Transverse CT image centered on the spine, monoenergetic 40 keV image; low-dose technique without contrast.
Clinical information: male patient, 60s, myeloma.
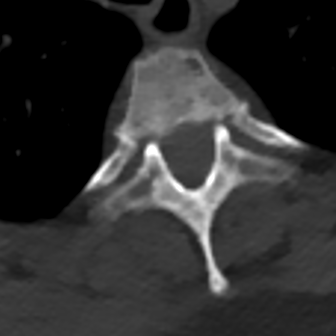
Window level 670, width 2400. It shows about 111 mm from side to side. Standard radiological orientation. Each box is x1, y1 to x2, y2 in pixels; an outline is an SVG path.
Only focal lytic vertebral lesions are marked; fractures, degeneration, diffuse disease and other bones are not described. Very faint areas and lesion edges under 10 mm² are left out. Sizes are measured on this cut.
Thoracic spine.
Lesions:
No lytic lesion is recorded on this cut.